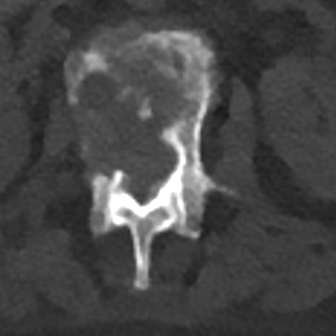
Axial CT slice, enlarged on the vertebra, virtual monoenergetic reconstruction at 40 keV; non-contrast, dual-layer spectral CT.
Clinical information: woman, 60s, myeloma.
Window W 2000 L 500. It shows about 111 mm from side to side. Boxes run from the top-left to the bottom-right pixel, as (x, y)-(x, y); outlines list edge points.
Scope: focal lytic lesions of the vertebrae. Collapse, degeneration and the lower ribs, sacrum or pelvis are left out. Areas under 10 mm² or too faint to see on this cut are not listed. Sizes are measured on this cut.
Lumbar spine.
Lesions:
No lytic lesion was outlined on this cut.